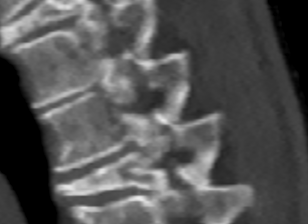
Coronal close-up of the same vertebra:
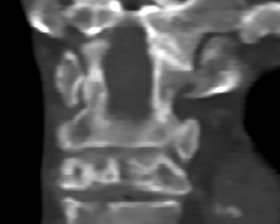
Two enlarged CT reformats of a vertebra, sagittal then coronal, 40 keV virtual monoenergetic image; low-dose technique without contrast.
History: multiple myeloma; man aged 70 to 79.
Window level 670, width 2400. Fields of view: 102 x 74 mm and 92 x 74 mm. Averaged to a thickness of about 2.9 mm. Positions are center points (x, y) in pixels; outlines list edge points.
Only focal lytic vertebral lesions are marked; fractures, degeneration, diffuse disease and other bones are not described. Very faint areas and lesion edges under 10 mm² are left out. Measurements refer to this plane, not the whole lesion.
Thoracic spine.
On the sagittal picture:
- 7 x 3 mm lytic lesion, at center (119, 132).
- Partly shown lytic lesion, at center (137, 217).
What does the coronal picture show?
6 x 5 mm lytic lesion, at center (80, 132).
4 x 3 mm lytic lesion, at center (163, 171).
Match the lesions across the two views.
The lesion at center (119, 132) (sagittal) is the one at center (80, 132) (coronal): 6 mm front to back, 6 mm side to side, 5 mm tall.